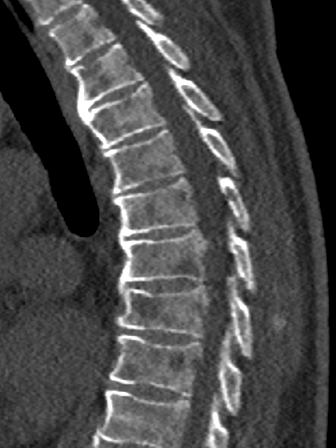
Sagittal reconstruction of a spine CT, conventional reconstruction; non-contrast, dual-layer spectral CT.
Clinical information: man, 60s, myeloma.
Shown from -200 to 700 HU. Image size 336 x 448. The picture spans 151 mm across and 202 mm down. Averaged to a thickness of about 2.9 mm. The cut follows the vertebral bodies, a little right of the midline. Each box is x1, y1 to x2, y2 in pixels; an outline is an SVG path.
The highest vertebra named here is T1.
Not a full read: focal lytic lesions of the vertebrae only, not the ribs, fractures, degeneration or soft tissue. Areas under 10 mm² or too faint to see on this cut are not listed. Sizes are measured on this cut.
Levels shown: T1 to T10.
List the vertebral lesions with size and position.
Focal lytic lesion, 6 by 5 mm, at x1=82 y1=33 x2=92 y2=46. Focal lytic lesion, 6 by 4 mm, at x1=89 y1=19 x2=102 y2=27. Focal lytic lesion, 10 by 6 mm, at x1=82 y1=64 x2=100 y2=77. Focal lytic lesion, 6 by 6 mm, at x1=97 y1=76 x2=110 y2=88. 14 by 10 mm focal lytic lesion, outline M103 109L112 113L115 121V124H108L106 127L108 129L113 127L117 128L119 136L113 137L112 135L115 133L113 131L108 132L106 129L100 131L99 127L93 124V121L99 118V113Z. 5 by 3 mm focal lytic lesion, at x1=124 y1=97 x2=130 y2=106. 9 by 6 mm focal lytic lesion, at x1=121 y1=161 x2=135 y2=178. 6 by 4 mm focal lytic lesion, at x1=144 y1=202 x2=154 y2=215. 7 by 5 mm focal lytic lesion, at x1=173 y1=189 x2=186 y2=200. Focal lytic lesion, 13 by 8 mm, outline M185 258L191 259L200 271L199 276L173 272Z. Focal lytic lesion, 17 by 11 mm, outline M136 295L147 298H157L161 303L157 307V311L160 314L166 315L153 320H145L131 304Z. 8 by 7 mm focal lytic lesion, at x1=120 y1=363 x2=137 y2=379. 4 by 3 mm focal lytic lesion, at x1=151 y1=348 x2=159 y2=355. Focal lytic lesion, 9 by 6 mm, at x1=168 y1=353 x2=183 y2=371.
Total: 14 focal lytic lesions. The largest measures 17 by 11 mm.